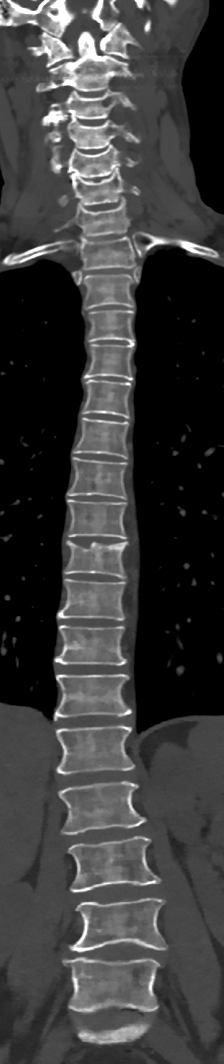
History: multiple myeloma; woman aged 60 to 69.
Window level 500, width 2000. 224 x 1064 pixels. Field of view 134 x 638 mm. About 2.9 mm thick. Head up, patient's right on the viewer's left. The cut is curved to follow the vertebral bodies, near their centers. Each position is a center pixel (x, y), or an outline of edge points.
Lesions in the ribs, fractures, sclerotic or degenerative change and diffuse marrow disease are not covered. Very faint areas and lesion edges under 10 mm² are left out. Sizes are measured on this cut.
Coronal reconstruction of a spine CT, virtual monoenergetic reconstruction at 40 keV; low-dose technique without contrast.
The image shows C1 to L5.
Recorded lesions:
7 by 5 mm osteolytic lesion, at center (106, 101). Osteolytic lesion, 6 by 4 mm, at center (109, 131). 6 by 5 mm osteolytic lesion, at center (114, 181). 10 by 6 mm osteolytic lesion, at center (121, 246). 9 by 5 mm osteolytic lesion, at center (123, 367). Osteolytic lesion, 5 by 3 mm, at center (92, 484). Osteolytic lesion, 6 by 5 mm, at center (87, 634). 5 by 3 mm osteolytic lesion, at center (66, 706). 10 by 6 mm osteolytic lesion, at center (68, 739). 8 by 4 mm osteolytic lesion, at center (86, 865). 17 by 12 mm osteolytic lesion, at center (129, 869). Osteolytic lesion, 9 by 3 mm, at center (108, 937). 6 by 4 mm osteolytic lesion, at center (130, 921). Osteolytic lesion, 12 by 7 mm, at center (138, 976).
Summary: 14 osteolytic lesions. The largest measures 17 by 12 mm.